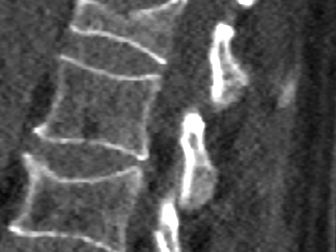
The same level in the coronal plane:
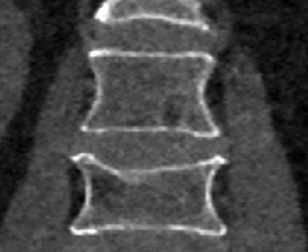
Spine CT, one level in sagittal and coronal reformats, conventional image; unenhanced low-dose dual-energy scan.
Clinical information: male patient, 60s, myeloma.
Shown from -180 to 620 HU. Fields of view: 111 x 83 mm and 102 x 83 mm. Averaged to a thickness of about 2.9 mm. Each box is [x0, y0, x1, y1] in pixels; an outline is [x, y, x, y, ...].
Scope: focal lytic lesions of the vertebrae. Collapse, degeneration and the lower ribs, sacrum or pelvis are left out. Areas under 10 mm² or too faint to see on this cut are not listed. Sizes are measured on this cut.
Lumbar spine.
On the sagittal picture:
8 by 5 mm osteolytic lesion, at [82, 117, 98, 141].
10 by 6 mm osteolytic lesion, in 2 parts (size of the first), outline [43, 199, 53, 199, 58, 205, 48, 217, 36, 224, 32, 216, 37, 213] and [64, 211, 87, 230].
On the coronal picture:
8 by 4 mm osteolytic lesion, at [165, 104, 178, 128].
13 by 10 mm osteolytic lesion, at [92, 177, 126, 207]; mean about -30 HU.
5 by 4 mm osteolytic lesion, at [190, 186, 202, 198].
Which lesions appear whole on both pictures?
Sagittal [82, 117, 98, 141] matches coronal [165, 104, 178, 128]; AP 5 mm, transverse 4 mm, craniocaudal 8 mm.